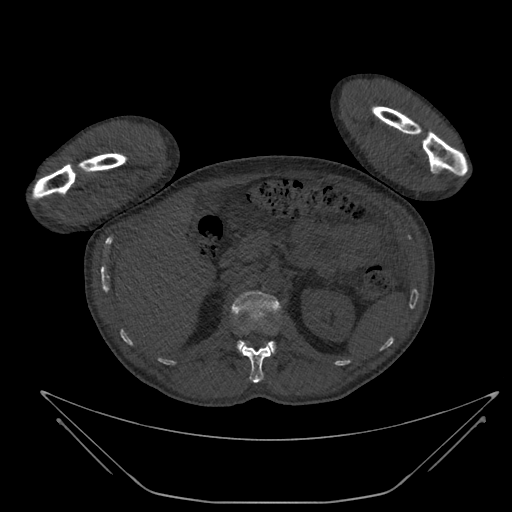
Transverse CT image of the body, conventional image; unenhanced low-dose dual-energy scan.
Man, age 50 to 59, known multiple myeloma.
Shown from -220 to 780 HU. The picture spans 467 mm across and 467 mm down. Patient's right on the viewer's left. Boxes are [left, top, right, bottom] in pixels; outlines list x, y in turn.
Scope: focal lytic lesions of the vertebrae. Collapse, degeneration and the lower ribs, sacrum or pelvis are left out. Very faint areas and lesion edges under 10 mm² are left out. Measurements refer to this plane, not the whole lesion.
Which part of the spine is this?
Lumbar spine.
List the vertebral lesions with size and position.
No lytic lesion was outlined on this cut.